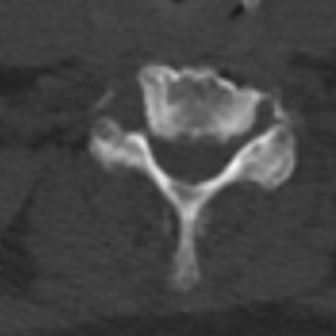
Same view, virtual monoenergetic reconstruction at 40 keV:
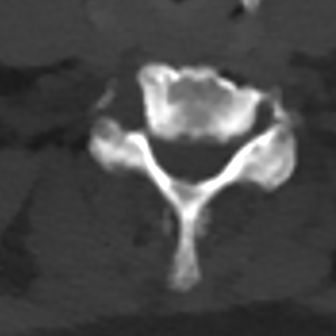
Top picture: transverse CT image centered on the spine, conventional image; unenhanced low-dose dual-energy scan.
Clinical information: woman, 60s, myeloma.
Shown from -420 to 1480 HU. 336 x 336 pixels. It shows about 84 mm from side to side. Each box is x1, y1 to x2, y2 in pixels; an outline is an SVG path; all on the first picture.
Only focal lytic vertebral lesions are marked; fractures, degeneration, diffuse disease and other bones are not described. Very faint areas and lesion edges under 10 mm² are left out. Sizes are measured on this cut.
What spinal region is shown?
Region: cervical spine.
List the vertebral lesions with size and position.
No lytic lesion is recorded on this cut.